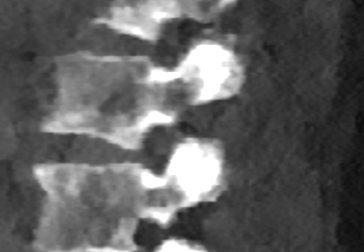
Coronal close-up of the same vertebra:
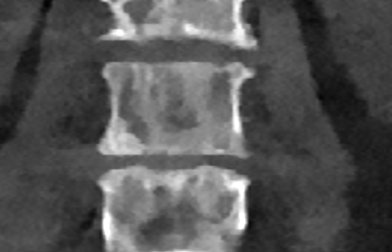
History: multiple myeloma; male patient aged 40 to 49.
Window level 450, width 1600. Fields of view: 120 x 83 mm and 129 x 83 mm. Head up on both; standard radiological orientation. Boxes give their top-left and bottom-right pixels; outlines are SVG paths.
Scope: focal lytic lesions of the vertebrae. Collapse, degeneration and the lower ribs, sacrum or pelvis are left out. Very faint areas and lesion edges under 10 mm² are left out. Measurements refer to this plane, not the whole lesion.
Sagittal and coronal CT close-ups of one vertebra, monoenergetic 40 keV image; low-dose, no contrast.
The pictures show the lumbar spine.
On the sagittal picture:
Osteolytic lesion, partly visible, outline M90 0H146L143 4L134 6L128 4L120 6L117 1H112L105 11L98 12L95 17L84 16V12L92 6Z.
Osteolytic lesion, partly visible, at x1=199 y1=0 x2=218 y2=11.
Osteolytic lesion, 21 x 9 mm, outline M128 78H131L133 83L130 93L138 95L135 107L126 113L117 110L108 131H99L95 125V119L101 113L98 108L111 92L122 85L121 80Z.
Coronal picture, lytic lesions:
Osteolytic lesion, partly visible, at x1=123 y1=0 x2=152 y2=23.
Osteolytic lesion, 22 x 8 mm, outline M127 79H131V95L128 103L132 112L144 121L149 129L147 143H143L139 137L130 132L129 123L118 115L120 96Z.
Osteolytic lesion, 11 x 6 mm, at x1=212 y1=72 x2=230 y2=105.
Osteolytic lesion, 12 x 7 mm, at x1=139 y1=215 x2=173 y2=241.
Osteolytic lesion, 8 x 4 mm, at x1=218 y1=193 x2=231 y2=217.
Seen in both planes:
Sagittal x1=95 y1=78 x2=138 y2=131 matches coronal x1=118 y1=79 x2=149 y2=143; AP 14 mm, transverse 10 mm, craniocaudal 21 mm.